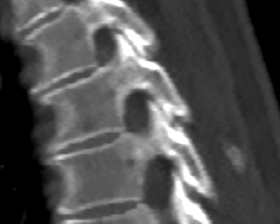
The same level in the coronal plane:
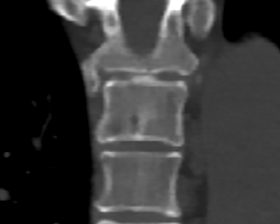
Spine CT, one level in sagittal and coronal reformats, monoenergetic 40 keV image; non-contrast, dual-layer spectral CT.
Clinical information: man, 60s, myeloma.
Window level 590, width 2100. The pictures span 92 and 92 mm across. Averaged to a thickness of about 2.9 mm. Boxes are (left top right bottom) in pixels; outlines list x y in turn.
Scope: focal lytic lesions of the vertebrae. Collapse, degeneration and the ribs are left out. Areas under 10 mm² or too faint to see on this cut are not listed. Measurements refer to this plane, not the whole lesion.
Thoracic spine.
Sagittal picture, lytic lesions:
6 mm focal osteolytic lesion, at (82 115 94 131).
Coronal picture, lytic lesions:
6 mm focal osteolytic lesion, at (108 118 122 134).
8 mm focal osteolytic lesion, at (156 158 173 180).
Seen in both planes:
Sagittal (82 115 94 131) matches coronal (108 118 122 134); AP 4 mm, transverse 5 mm, craniocaudal 5 mm.